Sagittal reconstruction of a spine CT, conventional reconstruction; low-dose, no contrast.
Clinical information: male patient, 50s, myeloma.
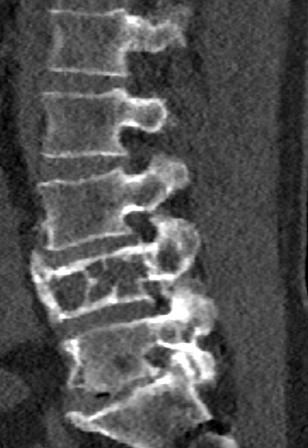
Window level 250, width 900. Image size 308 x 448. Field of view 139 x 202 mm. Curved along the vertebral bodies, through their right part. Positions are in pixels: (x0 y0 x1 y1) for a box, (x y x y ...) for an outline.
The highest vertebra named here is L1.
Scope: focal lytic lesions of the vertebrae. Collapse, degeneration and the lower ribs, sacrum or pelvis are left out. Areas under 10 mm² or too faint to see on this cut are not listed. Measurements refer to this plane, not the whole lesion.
Levels shown: L1 to L5.
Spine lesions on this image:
Osteolytic lesion, 11 by 7 mm, seen as 2 separate areas, of which the first was measured, (86 185 105 207) and (93 214 102 221); mean about 30 HU.
Osteolytic lesion, 18 by 14 mm, outline (78 272 83 275 85 282 81 292 83 300 73 309 64 309 58 302 56 296 58 288 54 284 57 281); mean about 40 HU.
Osteolytic lesion, 29 by 18 mm, outline (134 257 142 259 140 263 146 270 145 275 133 279 135 292 121 295 119 283 115 281 109 287 107 295 93 299 90 295 91 289 102 284 103 280 99 276 93 275 86 267 99 262 106 270 108 259 131 262); mean about 40 HU.
Osteolytic lesion, 11 by 8 mm, at (160 250 178 271); mean about 0 HU.